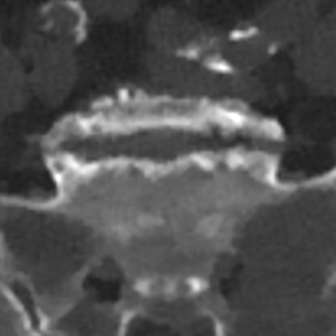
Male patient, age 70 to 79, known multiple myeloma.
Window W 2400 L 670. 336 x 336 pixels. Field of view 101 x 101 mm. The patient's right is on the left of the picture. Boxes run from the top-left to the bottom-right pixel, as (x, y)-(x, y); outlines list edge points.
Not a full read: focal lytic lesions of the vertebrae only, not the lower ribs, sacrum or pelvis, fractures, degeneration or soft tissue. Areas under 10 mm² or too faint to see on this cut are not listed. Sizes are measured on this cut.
Spine CT, axial close-up, monoenergetic 40 keV image; non-contrast, dual-layer spectral CT.
The slice lies in the lumbar spine.
The vertebra's cross-section is at (71, 89)-(283, 137).
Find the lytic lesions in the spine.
No lytic lesion was outlined on this cut.